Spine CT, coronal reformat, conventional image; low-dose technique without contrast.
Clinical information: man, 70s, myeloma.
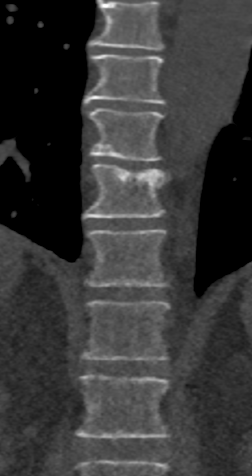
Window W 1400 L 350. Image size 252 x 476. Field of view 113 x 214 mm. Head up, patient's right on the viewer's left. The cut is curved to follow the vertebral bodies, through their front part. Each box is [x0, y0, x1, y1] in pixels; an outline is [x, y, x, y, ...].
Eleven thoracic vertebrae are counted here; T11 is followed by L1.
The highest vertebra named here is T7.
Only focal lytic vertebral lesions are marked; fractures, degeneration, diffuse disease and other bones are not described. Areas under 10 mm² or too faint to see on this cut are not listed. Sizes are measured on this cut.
Levels shown: T7 to L3.
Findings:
No lytic lesion was outlined on this cut.